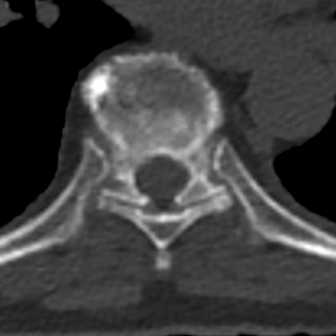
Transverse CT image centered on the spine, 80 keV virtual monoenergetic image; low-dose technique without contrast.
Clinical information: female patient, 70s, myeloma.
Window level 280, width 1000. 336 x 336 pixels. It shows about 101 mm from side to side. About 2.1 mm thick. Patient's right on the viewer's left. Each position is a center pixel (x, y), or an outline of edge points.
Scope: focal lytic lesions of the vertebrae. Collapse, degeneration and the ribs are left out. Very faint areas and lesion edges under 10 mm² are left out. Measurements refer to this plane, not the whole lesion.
Thoracic spine.
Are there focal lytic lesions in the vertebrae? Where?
Focal lytic lesion, 6 mm, at center (154, 73).
Total: one focal lytic lesion.